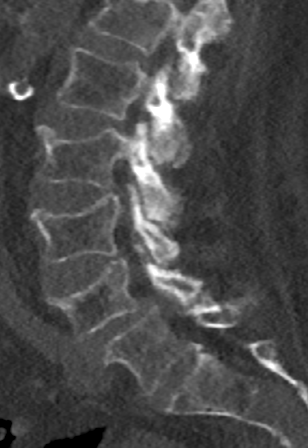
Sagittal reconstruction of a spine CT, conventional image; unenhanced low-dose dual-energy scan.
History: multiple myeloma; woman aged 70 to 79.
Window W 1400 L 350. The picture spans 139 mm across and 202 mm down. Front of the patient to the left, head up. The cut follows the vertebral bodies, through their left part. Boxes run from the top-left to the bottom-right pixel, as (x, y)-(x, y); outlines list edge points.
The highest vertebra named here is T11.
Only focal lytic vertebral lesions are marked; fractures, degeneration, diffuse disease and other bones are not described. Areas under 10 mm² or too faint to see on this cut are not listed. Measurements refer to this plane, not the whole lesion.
The image shows T11 to L5.
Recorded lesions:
Lytic lesion, 14 x 11 mm, at (66, 215)-(90, 244); attenuation near -10 HU. 12 x 10 mm lytic lesion, seen as 2 separate areas, of which the first was measured, (78, 295)-(103, 317) and (99, 285)-(107, 296); attenuation near -30 HU.
In all, two lytic lesions on this image. Largest: 14 x 11 mm.